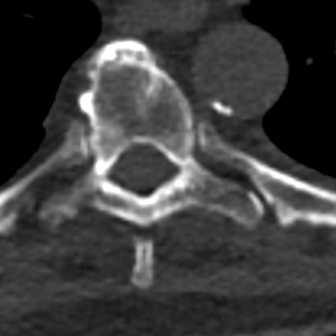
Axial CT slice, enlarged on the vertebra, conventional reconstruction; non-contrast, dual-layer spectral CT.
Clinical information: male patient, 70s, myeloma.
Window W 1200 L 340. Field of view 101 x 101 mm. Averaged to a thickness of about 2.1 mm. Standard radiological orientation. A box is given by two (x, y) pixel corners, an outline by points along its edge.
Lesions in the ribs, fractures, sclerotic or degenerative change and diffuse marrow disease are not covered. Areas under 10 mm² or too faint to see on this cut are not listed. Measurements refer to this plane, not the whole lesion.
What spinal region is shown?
Region: thoracic spine.
Vertebra: (40, 39)-(262, 226).
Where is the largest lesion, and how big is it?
Lytic lesion, 10 by 9 mm, seen as 2 separate areas, of which the first was measured, (147, 101)-(177, 135) and (113, 94)-(140, 130).